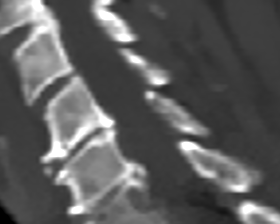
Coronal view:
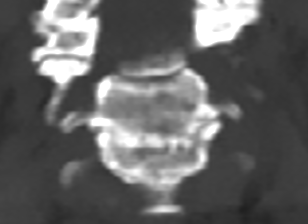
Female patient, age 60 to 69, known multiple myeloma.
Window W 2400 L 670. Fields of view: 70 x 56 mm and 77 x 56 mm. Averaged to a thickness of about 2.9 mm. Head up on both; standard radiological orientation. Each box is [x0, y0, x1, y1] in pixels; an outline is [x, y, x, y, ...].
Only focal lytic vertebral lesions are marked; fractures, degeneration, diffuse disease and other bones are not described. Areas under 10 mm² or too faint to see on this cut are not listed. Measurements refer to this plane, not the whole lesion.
Two enlarged CT reformats of a vertebra, sagittal then coronal, virtual monoenergetic reconstruction at 40 keV; low-dose technique without contrast.
Region: cervical and thoracic spine.
The pictures are centered on C5. Neighbors in view: C3, C4, C6, C7 and T1.
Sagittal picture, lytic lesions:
No focal lytic lesion is marked on this image.
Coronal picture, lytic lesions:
No focal lytic lesion is marked on this image.